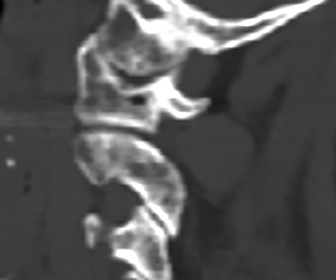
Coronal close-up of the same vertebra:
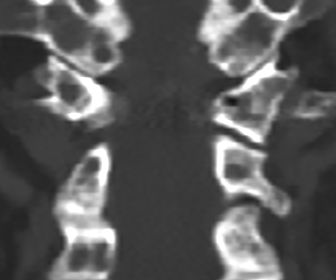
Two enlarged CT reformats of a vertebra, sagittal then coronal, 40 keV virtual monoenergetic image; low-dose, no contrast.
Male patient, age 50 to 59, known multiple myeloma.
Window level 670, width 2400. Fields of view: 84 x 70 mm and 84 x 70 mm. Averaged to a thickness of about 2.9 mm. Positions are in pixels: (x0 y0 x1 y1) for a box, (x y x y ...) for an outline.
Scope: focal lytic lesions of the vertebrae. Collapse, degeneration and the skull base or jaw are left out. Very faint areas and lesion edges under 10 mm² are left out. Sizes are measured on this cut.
Cervical spine.
The pictures are centered on C2. Also in view: C1 and C3.
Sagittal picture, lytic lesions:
0.5 x 0.3 cm focal osteolytic lesion, at (126 163 145 176).
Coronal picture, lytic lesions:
0.5 x 0.3 cm focal osteolytic lesion, at (228 164 247 177).
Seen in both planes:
The lesion at (126 163 145 176) (sagittal) is the one at (228 164 247 177) (coronal): 5 mm front to back, 5 mm side to side, 3 mm tall.